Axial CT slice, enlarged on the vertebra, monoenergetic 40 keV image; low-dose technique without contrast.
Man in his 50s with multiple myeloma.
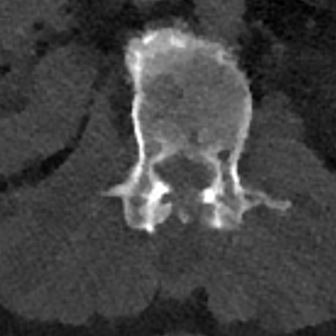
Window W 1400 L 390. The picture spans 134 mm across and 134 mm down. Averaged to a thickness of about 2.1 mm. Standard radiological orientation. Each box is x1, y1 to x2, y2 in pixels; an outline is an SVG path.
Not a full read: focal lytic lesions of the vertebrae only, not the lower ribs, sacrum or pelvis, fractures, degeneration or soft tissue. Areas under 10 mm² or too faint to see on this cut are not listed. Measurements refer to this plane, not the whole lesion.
Lumbar spine.
Levels in the slice: L1 and L2.
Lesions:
Focal osteolytic lesion, 7 mm, at x1=218 y1=150 x2=229 y2=166.